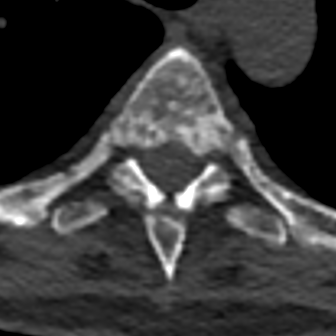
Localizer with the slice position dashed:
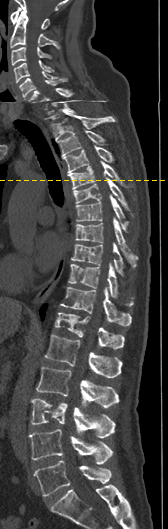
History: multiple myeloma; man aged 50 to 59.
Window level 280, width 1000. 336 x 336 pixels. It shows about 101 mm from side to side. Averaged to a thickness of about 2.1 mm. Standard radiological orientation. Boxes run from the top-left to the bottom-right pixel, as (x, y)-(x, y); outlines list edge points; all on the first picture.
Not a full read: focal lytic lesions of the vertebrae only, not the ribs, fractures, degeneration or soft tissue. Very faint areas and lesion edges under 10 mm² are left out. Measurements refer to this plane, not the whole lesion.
First image: transverse CT image centered on the spine, conventional reconstruction; low-dose, no contrast.
Levels in the slice: T5 and T6.
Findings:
| Finding | Size | Location |
|---|---|---|
| osteolytic lesion | 17 x 10 mm, about 140 HU inside | (133, 78)-(184, 120) |